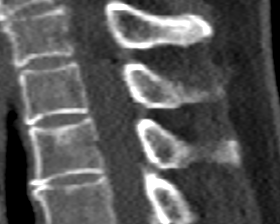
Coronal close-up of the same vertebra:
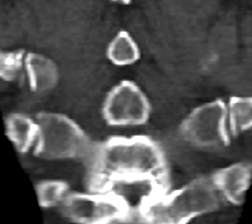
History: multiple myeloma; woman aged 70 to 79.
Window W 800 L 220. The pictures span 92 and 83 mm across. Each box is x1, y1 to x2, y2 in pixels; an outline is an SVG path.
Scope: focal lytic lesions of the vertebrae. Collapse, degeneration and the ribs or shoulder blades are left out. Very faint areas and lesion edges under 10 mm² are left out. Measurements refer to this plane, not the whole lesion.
Sagittal and coronal CT close-ups of one vertebra, 80 keV virtual monoenergetic image; non-contrast, dual-layer spectral CT.
Region: cervical and thoracic spine.
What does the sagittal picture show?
5 mm focal osteolytic lesion, at x1=158 y1=147 x2=171 y2=162.
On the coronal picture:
5 mm focal osteolytic lesion, at x1=112 y1=104 x2=122 y2=118.
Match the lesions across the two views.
Sagittal x1=158 y1=147 x2=171 y2=162 matches coronal x1=112 y1=104 x2=122 y2=118; AP 4 mm, transverse 3 mm, craniocaudal 5 mm.